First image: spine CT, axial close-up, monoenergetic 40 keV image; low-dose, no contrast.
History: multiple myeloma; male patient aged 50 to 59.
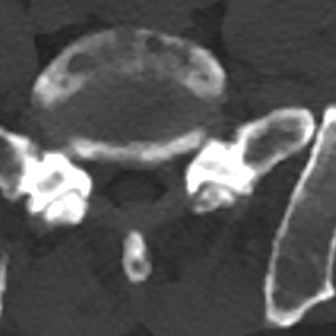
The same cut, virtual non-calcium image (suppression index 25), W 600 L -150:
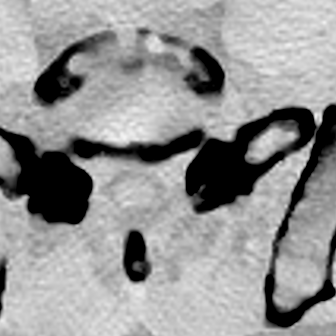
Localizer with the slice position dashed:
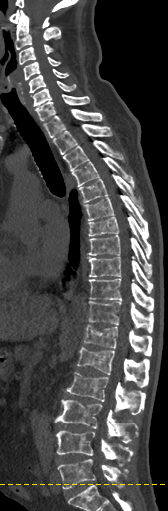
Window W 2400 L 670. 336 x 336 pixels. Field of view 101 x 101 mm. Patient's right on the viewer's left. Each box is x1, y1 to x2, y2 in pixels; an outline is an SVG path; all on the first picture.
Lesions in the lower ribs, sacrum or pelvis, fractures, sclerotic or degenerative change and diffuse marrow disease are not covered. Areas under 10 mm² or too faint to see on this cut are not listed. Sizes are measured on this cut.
The slice passes through L5.
Findings:
- 8 by 5 mm lytic lesion, in 3 parts (size of the first), x1=69 y1=56 x2=94 y2=71, x1=101 y1=46 x2=113 y2=61 and x1=117 y1=34 x2=135 y2=42.
- 7 by 4 mm lytic lesion, at x1=146 y1=37 x2=166 y2=52.
- 6 by 2 mm lytic lesion, at x1=174 y1=49 x2=189 y2=64.